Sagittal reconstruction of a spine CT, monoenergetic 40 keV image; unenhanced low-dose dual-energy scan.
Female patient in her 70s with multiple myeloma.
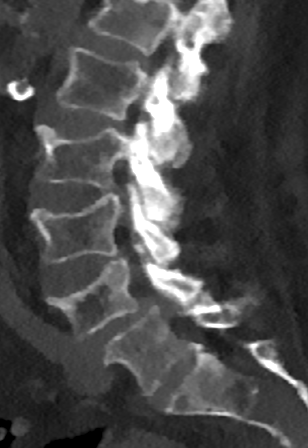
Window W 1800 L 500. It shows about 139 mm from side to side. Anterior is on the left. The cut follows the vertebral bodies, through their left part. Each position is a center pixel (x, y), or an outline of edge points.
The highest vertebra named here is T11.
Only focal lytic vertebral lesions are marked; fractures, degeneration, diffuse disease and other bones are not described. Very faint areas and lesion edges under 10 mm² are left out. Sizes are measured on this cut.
Levels shown: T11 to L5.
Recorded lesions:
[{"label": "focal osteolytic lesion", "size": "14 x 11 mm", "location": "outline (87, 215) (90, 216) (90, 223) (86, 226) (90, 229) (90, 239) (87, 244) (83, 244) (81, 241) (75, 241) (70, 236) (66, 225) (68, 220)"},
{"label": "focal osteolytic lesion", "size": "12 x 10 mm", "location": "seen as 2 separate areas, of which the first was measured, outline (89, 295) (95, 295) (98, 298) (99, 304) (103, 309) (100, 315) (96, 313) (93, 317) (90, 313) (81, 312) (78, 309) (78, 305) (84, 302) (85, 297) and center (103, 290)"}]